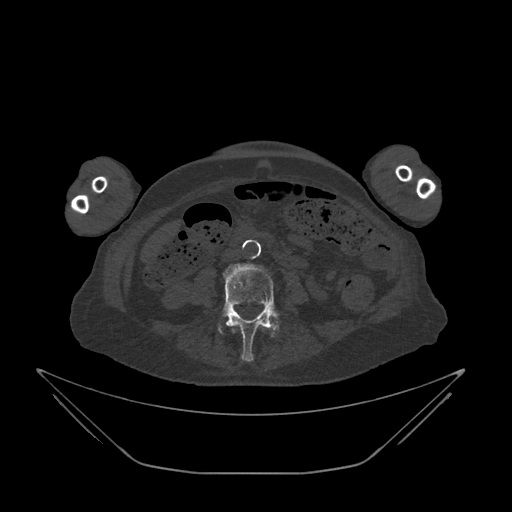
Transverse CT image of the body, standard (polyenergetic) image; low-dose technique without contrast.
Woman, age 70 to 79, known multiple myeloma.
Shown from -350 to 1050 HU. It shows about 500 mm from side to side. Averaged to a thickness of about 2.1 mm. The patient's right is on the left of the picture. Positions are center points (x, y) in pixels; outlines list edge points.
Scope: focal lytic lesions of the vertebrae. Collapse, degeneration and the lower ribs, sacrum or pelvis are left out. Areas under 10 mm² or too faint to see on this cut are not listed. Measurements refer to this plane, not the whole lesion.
Region: lumbar spine.
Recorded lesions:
1.4 x 1.2 cm lytic lesion, at center (258, 278); about 30 HU inside.